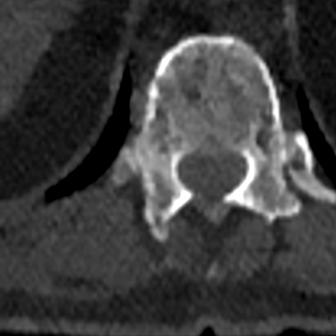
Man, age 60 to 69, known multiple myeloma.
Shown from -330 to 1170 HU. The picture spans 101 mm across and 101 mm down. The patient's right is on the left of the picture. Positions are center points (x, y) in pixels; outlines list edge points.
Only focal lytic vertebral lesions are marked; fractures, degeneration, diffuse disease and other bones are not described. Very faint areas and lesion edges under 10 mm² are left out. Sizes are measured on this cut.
Spine CT, axial close-up, 40 keV virtual monoenergetic image; unenhanced low-dose dual-energy scan.
The slice lies in the thoracic spine.
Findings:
- Lytic lesion, 11 mm, at center (263, 133).